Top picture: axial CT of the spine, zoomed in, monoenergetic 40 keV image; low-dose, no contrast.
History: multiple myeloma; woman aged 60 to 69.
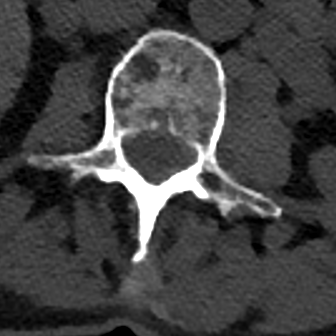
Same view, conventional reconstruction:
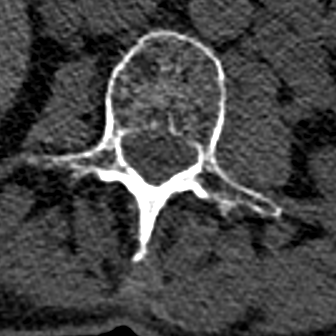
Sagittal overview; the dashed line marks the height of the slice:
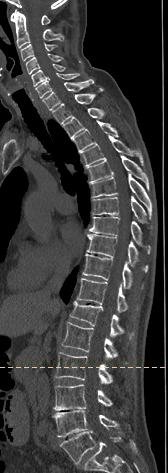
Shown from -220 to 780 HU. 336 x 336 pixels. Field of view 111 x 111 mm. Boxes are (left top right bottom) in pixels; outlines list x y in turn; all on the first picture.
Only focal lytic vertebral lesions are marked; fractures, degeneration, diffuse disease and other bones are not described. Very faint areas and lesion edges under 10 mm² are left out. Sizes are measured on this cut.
This is L2.
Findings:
- 10 x 6 mm focal osteolytic lesion, at (113 98 131 127).
- 10 x 8 mm focal osteolytic lesion, at (131 55 159 79).